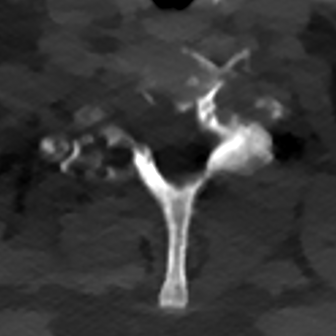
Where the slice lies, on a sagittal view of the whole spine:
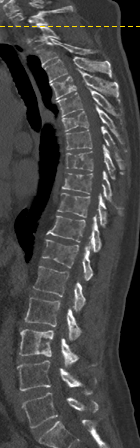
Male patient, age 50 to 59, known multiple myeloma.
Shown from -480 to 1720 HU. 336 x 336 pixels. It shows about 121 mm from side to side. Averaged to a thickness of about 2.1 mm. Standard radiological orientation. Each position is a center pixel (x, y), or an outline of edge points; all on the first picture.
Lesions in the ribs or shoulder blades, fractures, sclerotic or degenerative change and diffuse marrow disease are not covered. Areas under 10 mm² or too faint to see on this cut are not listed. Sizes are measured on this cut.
First image: transverse CT image centered on the spine, 40 keV virtual monoenergetic image; low-dose, no contrast.
The slice cuts parts of C6, C7 and T1.
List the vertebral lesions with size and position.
- 42 x 36 mm focal osteolytic lesion, in 2 parts (size of the first), outline (154, 45) (175, 48) (209, 71) (206, 92) (191, 101) (176, 101) (174, 111) (195, 111) (199, 126) (217, 136) (216, 144) (158, 153) (113, 123) (109, 107) (124, 86) (132, 86) (155, 103) (139, 83) (142, 74) (137, 70) (140, 56) and center (117, 157).